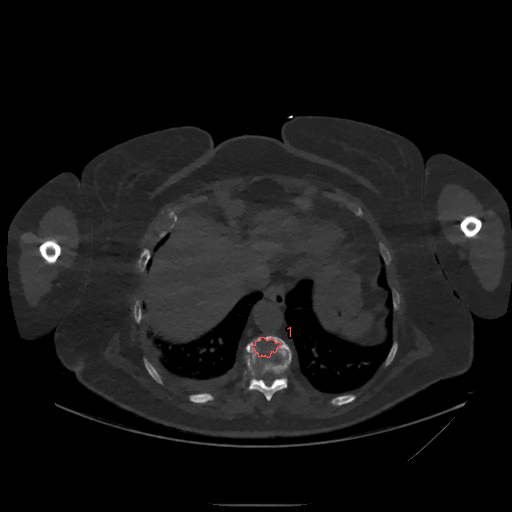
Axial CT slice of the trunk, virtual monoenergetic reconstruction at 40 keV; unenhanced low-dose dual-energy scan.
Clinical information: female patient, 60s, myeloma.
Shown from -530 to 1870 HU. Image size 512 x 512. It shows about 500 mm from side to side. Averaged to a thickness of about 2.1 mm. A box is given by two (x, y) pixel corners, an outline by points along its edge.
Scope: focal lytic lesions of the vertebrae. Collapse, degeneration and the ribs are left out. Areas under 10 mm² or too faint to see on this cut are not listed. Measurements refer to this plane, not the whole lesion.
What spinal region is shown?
Thoracic spine.
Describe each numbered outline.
1. 27 x 18 mm focal osteolytic lesion, at (253, 338)-(280, 356).